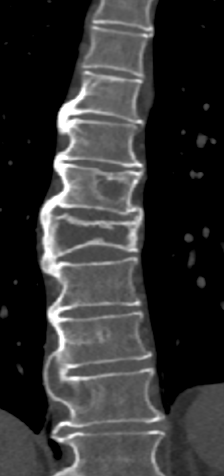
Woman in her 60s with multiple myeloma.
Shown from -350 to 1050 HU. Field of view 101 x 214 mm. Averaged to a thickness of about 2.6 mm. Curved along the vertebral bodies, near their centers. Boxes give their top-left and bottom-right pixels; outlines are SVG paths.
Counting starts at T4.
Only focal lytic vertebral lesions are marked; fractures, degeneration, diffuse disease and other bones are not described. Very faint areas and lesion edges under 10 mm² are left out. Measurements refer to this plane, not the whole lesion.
Coronal CT reformat of the spine, conventional reconstruction; non-contrast, dual-layer spectral CT.
Vertebrae in view: T4 to L1.
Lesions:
13 x 9 mm osteolytic lesion, at x1=99 y1=176 x2=123 y2=199. 32 x 12 mm osteolytic lesion, at x1=56 y1=220 x2=127 y2=247. 26 x 12 mm osteolytic lesion, outline M52 360L56 362L55 366L57 370L55 373L59 382H66L76 390L81 388L80 382H82L88 389L90 397L87 404L80 406L79 404L81 402L77 397H61L52 390V384L48 379V369Z.
In all, three osteolytic lesions on this image. Largest: 32 x 12 mm.